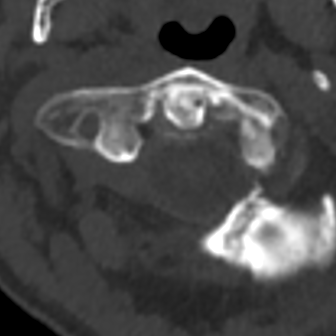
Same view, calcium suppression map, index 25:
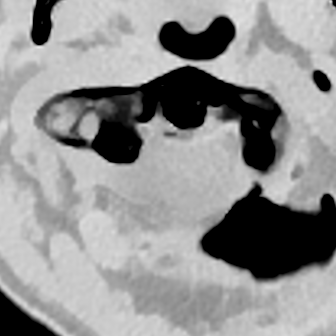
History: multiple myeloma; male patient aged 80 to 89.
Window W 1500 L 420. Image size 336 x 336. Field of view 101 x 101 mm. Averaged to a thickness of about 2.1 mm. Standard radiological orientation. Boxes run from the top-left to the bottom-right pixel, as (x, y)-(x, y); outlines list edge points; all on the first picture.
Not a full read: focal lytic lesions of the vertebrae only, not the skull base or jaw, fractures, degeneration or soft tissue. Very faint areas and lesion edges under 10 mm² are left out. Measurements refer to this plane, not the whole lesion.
Top picture: spine CT, axial close-up, conventional image; non-contrast, dual-layer spectral CT.
Levels in the slice: C1 and C2.
Vertebra: (34, 68)-(283, 174).
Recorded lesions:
No focal lytic lesion is marked on this image.